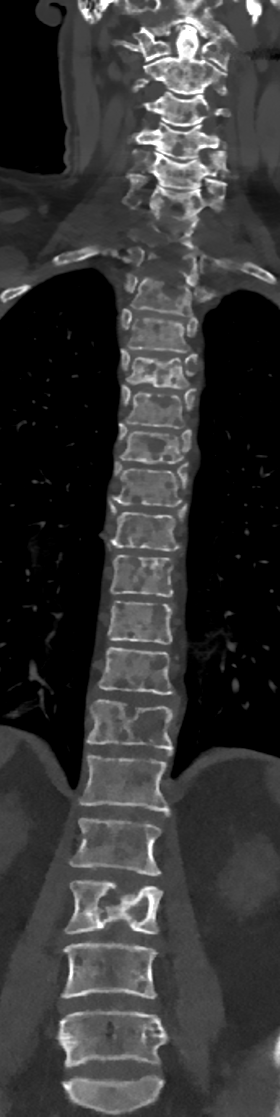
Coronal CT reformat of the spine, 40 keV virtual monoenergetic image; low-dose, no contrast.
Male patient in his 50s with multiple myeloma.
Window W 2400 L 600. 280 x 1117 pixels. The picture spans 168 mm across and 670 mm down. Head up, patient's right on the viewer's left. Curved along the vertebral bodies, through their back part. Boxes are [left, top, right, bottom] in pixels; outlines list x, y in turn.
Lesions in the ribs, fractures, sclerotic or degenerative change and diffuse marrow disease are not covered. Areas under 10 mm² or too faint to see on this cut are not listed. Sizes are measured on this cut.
Levels shown: C1 to L5.
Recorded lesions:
- Focal osteolytic lesion, 0.8 x 0.2 cm, at [190, 65, 196, 77].
- Focal osteolytic lesion, 0.9 x 0.4 cm, at [204, 63, 211, 78].
- Focal osteolytic lesion, 0.8 x 0.6 cm, at [196, 105, 207, 115].
- Focal osteolytic lesion, 0.8 x 0.6 cm, at [172, 143, 182, 154].
- Focal osteolytic lesion, 6.8 x 5.4 cm, seen as 2 separate areas, of which the first was measured, outline [163, 197, 181, 204, 183, 214, 174, 218, 189, 222, 178, 240, 190, 249, 181, 257, 189, 259, 191, 269, 189, 273, 178, 270, 184, 283, 176, 286, 183, 292, 173, 301, 176, 307, 173, 309, 165, 308, 171, 298, 163, 291, 163, 280, 144, 276, 137, 284, 138, 277, 132, 271, 126, 273, 124, 286, 117, 288, 101, 272, 107, 268, 106, 261, 116, 267, 132, 262, 134, 251, 140, 256, 135, 261, 140, 266, 145, 251, 139, 245, 130, 246, 126, 250, 128, 255, 120, 256, 104, 242, 141, 227, 141, 221, 159, 232, 155, 222, 165, 205] and [192, 196, 199, 207].
- Focal osteolytic lesion, 0.7 x 0.5 cm, at [137, 318, 145, 328].
- Focal osteolytic lesion, 1.0 x 0.7 cm, seen as 2 separate areas, of which the first was measured, [142, 364, 155, 375] and [158, 370, 167, 375].
- Focal osteolytic lesion, 1.6 x 0.7 cm, at [151, 396, 176, 407].
- Focal osteolytic lesion, 0.6 x 0.4 cm, at [174, 418, 181, 425].
- Focal osteolytic lesion, 1.7 x 1.2 cm, seen as 2 separate areas, of which the first was measured, outline [143, 435, 156, 438, 165, 442, 162, 450, 155, 454, 157, 457, 156, 459, 152, 458, 153, 454, 148, 450, 148, 446, 146, 443, 140, 438] and [164, 455, 170, 460].
- Focal osteolytic lesion, 0.7 x 0.5 cm, seen as 2 separate areas, of which the first was measured, [132, 496, 141, 503] and [124, 488, 129, 496].
- Focal osteolytic lesion, 1.2 x 0.5 cm, at [165, 483, 176, 499].
- Focal osteolytic lesion, 1.4 x 0.8 cm, seen as 2 separate areas, of which the first was measured, [120, 521, 134, 543] and [135, 538, 145, 544].
- Focal osteolytic lesion, 0.7 x 0.4 cm, at [149, 519, 158, 526].
- Focal osteolytic lesion, 1.1 x 0.6 cm, seen as 5 separate areas, of which the first was measured, [132, 575, 146, 590], [163, 561, 170, 574], [128, 560, 139, 565], [145, 567, 150, 574] and [129, 570, 136, 575].
- Focal osteolytic lesion, 0.6 x 0.4 cm, at [117, 603, 123, 611].
- Focal osteolytic lesion, 0.5 x 0.3 cm, at [127, 632, 134, 637].
- Focal osteolytic lesion, 1.3 x 0.9 cm, at [151, 604, 165, 624].
- Focal osteolytic lesion, 1.1 x 0.6 cm, at [114, 678, 130, 687].
- Focal osteolytic lesion, 0.7 x 0.4 cm, at [125, 656, 132, 665].
- Focal osteolytic lesion, 1.2 x 0.9 cm, seen as 2 separate areas, of which the first was measured, [150, 655, 167, 670] and [145, 676, 153, 687].
- Focal osteolytic lesion, 0.8 x 0.5 cm, at [99, 722, 106, 735].
- Focal osteolytic lesion, 2.2 x 0.8 cm, outline [114, 707, 118, 709, 117, 716, 121, 720, 122, 724, 118, 730, 121, 731, 122, 729, 124, 729, 126, 731, 126, 740, 119, 740, 114, 737, 114, 723, 112, 720, 113, 714, 110, 711, 111, 708].
- Focal osteolytic lesion, 2.3 x 2.0 cm, seen as 2 separate areas, of which the first was measured, outline [146, 711, 160, 711, 165, 714, 162, 717, 162, 743, 157, 744, 152, 739, 144, 741, 140, 738, 136, 738, 133, 734, 132, 723, 140, 714] and [125, 705, 135, 716].
- Focal osteolytic lesion, 1.6 x 0.7 cm, at [125, 774, 150, 785].
- Focal osteolytic lesion, 1.6 x 0.7 cm, at [86, 832, 111, 843].
- Focal osteolytic lesion, 1.4 x 1.0 cm, seen as 4 separate areas, of which the first was measured, [99, 889, 119, 909], [129, 899, 147, 921], [109, 921, 128, 926] and [101, 912, 106, 918].
- Focal osteolytic lesion, 0.6 x 0.4 cm, at [75, 955, 82, 964].
- Focal osteolytic lesion, 0.8 x 0.6 cm, at [137, 982, 148, 991].
- Focal osteolytic lesion, 1.2 x 0.4 cm, at [106, 1022, 113, 1041].